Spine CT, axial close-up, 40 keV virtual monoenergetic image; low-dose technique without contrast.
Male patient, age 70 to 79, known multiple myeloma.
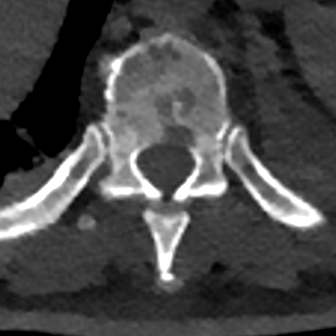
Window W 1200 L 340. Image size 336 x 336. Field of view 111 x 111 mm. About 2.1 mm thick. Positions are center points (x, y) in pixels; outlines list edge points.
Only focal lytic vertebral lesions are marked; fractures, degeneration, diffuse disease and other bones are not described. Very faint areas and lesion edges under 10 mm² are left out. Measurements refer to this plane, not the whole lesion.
The slice lies in the thoracic spine.
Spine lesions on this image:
Focal lytic lesion, 11 x 6 mm, at center (164, 51). Focal lytic lesion, 7 x 5 mm, at center (163, 106). 10 x 5 mm focal lytic lesion, at center (179, 134). Focal lytic lesion, 8 x 5 mm, at center (185, 98).
In all, four focal lytic lesions on this image.